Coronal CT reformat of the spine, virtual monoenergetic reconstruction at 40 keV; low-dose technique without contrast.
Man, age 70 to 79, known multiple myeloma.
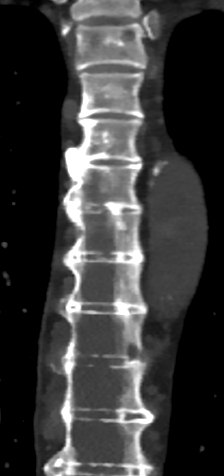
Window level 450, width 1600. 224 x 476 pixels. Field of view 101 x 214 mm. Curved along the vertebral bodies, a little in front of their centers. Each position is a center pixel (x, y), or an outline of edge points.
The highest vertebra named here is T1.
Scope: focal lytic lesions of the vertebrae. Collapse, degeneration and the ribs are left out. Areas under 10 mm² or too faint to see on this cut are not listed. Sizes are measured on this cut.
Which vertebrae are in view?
The image shows T1 to T11.
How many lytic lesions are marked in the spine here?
Nine focal osteolytic lesions.
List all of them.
- Focal osteolytic lesion, 5 x 3 mm, at center (94, 41).
- Focal osteolytic lesion, 6 x 4 mm, at center (128, 34).
- Focal osteolytic lesion, 8 x 6 mm, seen as 2 separate areas, of which the first was measured, center (91, 191) and center (95, 176).
- Focal osteolytic lesion, 16 x 12 mm, at center (100, 238).
- Focal osteolytic lesion, 21 x 16 mm, outline (93, 262) (115, 265) (115, 277) (117, 279) (113, 283) (113, 300) (111, 302) (87, 301) (81, 296) (81, 279) (85, 272) (84, 266).
- Focal osteolytic lesion, 23 x 19 mm, outline (81, 315) (109, 315) (121, 327) (119, 334) (121, 340) (113, 353) (92, 354) (90, 357) (84, 357) (77, 349) (79, 337) (77, 321).
- Focal osteolytic lesion, 8 x 6 mm, at center (135, 351).
- Focal osteolytic lesion, 26 x 20 mm, outline (80, 364) (121, 371) (122, 378) (128, 384) (123, 384) (121, 394) (115, 397) (117, 399) (115, 408) (91, 408) (75, 404) (72, 373).
- Focal osteolytic lesion, 28 x 19 mm, outline (75, 420) (114, 423) (117, 432) (123, 438) (121, 461) (78, 461) (70, 435).